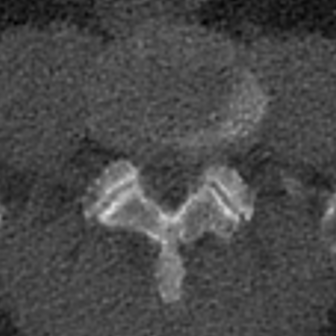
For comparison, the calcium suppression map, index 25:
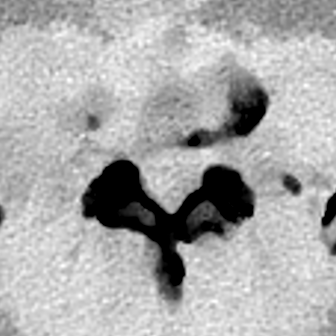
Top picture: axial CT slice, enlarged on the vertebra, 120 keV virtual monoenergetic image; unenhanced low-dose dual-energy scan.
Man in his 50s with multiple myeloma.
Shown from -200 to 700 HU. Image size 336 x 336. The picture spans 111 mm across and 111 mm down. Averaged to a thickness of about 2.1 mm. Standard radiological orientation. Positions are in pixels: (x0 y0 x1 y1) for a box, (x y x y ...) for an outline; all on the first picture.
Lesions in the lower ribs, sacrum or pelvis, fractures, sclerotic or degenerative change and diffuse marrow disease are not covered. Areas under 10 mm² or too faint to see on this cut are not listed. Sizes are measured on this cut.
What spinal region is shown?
The slice lies in the lumbar spine.
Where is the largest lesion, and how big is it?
No lytic lesion is recorded on this cut.